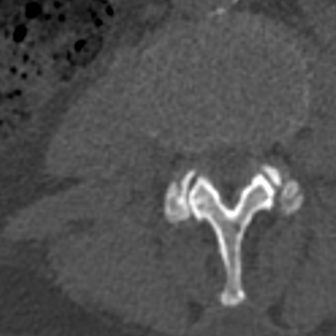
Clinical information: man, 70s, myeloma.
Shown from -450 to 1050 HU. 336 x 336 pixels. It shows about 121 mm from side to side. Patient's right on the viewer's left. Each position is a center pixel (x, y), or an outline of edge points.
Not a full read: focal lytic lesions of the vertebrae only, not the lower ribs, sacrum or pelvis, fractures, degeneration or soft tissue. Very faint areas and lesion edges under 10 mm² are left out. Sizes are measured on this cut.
Transverse CT image centered on the spine, conventional reconstruction; low-dose, no contrast.
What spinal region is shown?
Region: lumbar spine.
The slice cuts parts of L3 and L4.
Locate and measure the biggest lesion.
No lytic lesion is recorded on this cut.